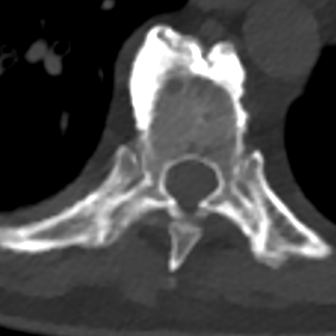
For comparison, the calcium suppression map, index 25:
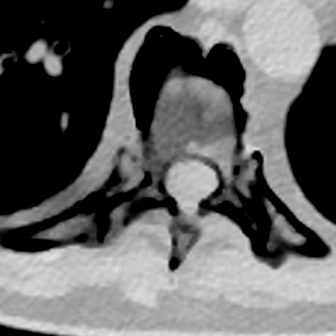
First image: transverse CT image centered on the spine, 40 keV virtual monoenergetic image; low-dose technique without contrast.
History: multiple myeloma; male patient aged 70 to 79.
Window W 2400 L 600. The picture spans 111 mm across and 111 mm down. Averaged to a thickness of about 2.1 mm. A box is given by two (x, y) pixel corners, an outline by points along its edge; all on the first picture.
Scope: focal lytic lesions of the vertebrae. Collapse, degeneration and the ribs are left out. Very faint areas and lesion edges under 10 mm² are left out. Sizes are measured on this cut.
Thoracic spine.
The slice cuts parts of T8 and T9.
Findings:
- Osteolytic lesion, 6 mm, at (166, 80)-(182, 93).